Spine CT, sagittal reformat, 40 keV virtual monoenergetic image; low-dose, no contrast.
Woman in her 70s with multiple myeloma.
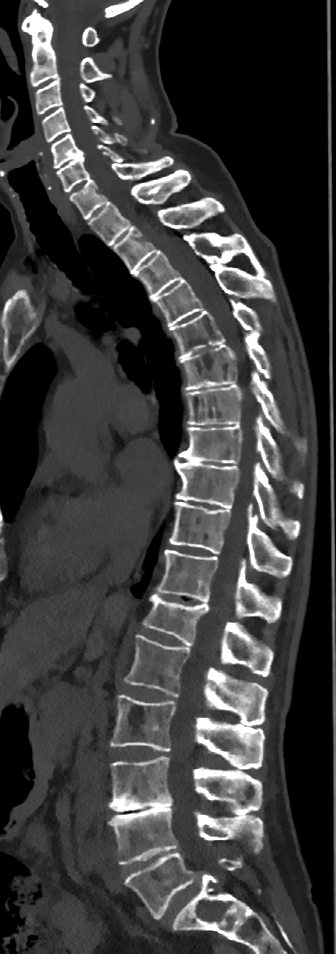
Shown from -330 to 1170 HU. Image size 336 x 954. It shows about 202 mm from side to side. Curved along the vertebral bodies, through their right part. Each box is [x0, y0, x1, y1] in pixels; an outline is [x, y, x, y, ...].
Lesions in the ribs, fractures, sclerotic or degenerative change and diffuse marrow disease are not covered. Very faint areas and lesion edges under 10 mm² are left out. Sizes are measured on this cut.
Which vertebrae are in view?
The image shows C1 to L5.
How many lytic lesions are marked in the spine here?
15 osteolytic lesions.
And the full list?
Osteolytic lesion, 6 x 3 mm, at [65, 176, 71, 183].
Osteolytic lesion, 6 x 4 mm, at [119, 244, 126, 251].
Osteolytic lesion, 8 x 4 mm, at [134, 238, 144, 245].
Osteolytic lesion, 17 x 7 mm, at [195, 241, 220, 255].
Osteolytic lesion, 15 x 7 mm, at [163, 298, 181, 319].
Osteolytic lesion, 12 x 5 mm, at [188, 339, 206, 347].
Osteolytic lesion, 13 x 4 mm, at [203, 316, 213, 336].
Osteolytic lesion, 14 x 10 mm, at [196, 353, 212, 374].
Osteolytic lesion, 9 x 4 mm, at [222, 364, 228, 378].
Osteolytic lesion, 14 x 4 mm, seen as 3 separate areas, of which the first was measured, [193, 396, 199, 419], [208, 406, 213, 417] and [215, 411, 221, 417].
Osteolytic lesion, 19 x 6 mm, at [179, 509, 189, 540].
Osteolytic lesion, 18 x 11 mm, at [127, 705, 144, 734].
Osteolytic lesion, 9 x 7 mm, at [216, 736, 230, 749].
Osteolytic lesion, 6 x 3 mm, at [131, 785, 136, 793].
Osteolytic lesion, 7 x 6 mm, at [245, 787, 254, 798].